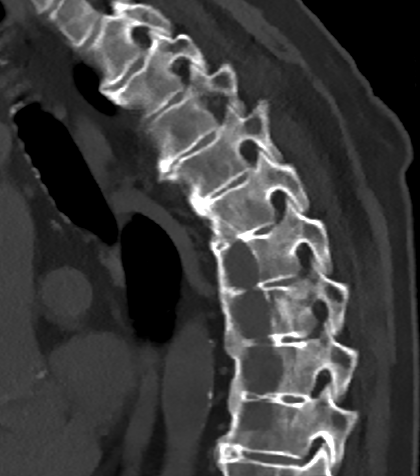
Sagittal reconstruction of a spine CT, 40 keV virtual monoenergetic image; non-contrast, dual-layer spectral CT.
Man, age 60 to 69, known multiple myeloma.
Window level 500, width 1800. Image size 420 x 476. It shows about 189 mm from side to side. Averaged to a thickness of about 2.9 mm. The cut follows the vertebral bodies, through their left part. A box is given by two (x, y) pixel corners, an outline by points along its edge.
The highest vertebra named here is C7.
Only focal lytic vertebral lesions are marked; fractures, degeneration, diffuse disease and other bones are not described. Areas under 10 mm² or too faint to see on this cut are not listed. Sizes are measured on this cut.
Vertebrae in view: C7 to T11.
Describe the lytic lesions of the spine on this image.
1.1 x 0.7 cm focal osteolytic lesion, at (170, 124)-(193, 142). 0.6 x 0.4 cm focal osteolytic lesion, at (215, 76)-(226, 84). Focal osteolytic lesion, 0.8 x 0.6 cm, at (246, 118)-(260, 131). 0.8 x 0.5 cm focal osteolytic lesion, at (304, 224)-(319, 235). Focal osteolytic lesion, 4.5 x 2.1 cm, outline (236, 241) (245, 244) (254, 257) (258, 266) (256, 289) (262, 292) (266, 301) (273, 302) (276, 309) (275, 316) (269, 320) (267, 336) (246, 337) (240, 325) (231, 321) (231, 307) (244, 293) (243, 289) (231, 285) (225, 267) (227, 251). 0.8 x 0.3 cm focal osteolytic lesion, at (329, 287)-(341, 299). 2.3 x 1.8 cm focal osteolytic lesion, outline (254, 346) (270, 347) (271, 353) (279, 355) (282, 360) (281, 380) (273, 391) (258, 394) (247, 389) (242, 381) (242, 361) (248, 356) (249, 347). Focal osteolytic lesion, 1.6 x 1.2 cm, at (242, 402)-(273, 428). Partly shown focal osteolytic lesion, at (240, 465)-(258, 475).
In all, nine focal osteolytic lesions on this image.